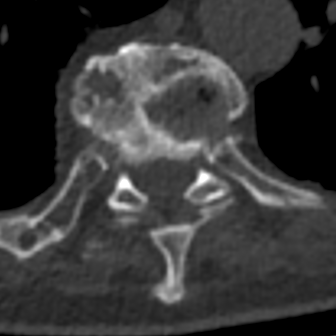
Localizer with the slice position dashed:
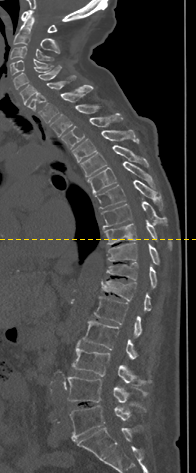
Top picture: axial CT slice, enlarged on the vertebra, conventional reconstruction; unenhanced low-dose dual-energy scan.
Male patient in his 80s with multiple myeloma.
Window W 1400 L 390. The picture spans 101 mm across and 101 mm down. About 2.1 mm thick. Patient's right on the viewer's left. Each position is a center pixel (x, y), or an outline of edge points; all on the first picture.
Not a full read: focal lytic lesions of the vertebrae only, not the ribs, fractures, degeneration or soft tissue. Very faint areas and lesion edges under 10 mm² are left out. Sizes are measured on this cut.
Levels in the slice: T9 and T10.
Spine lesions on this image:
12 mm lytic lesion, at center (103, 84). Lytic lesion, 7 mm, at center (175, 65).
Total: two lytic lesions. Largest: 12 mm.